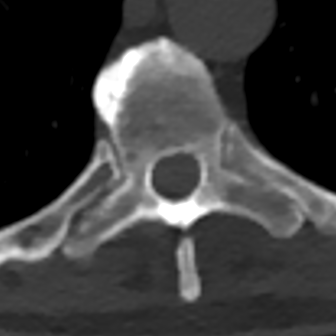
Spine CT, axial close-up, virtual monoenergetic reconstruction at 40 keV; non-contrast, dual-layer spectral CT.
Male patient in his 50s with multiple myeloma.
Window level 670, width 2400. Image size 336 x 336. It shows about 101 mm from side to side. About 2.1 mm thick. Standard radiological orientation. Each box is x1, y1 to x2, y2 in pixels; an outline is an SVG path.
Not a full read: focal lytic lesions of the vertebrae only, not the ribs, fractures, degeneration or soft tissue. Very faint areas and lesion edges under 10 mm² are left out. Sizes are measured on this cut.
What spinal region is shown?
Region: thoracic spine.
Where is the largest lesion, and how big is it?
No focal lytic lesion is marked on this image.